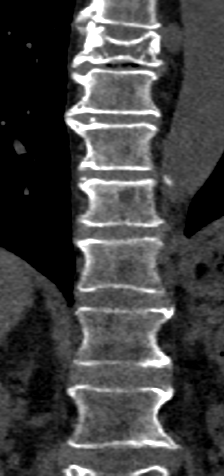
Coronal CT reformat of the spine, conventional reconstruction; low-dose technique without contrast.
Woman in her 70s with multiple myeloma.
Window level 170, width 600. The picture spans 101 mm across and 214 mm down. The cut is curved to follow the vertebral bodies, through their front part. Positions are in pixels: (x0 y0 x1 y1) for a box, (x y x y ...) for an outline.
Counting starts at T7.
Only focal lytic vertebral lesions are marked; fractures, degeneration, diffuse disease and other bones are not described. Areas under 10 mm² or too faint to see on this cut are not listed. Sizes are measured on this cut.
Vertebrae in view: T7 to L3.
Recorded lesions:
- Osteolytic lesion, 22 x 6 mm, seen as 2 separate areas, of which the first was measured, (93 42 140 57) and (139 38 150 60); mean about 60 HU.
- Osteolytic lesion, 9 x 5 mm, at (117 80 134 93).
- Osteolytic lesion, 5 x 4 mm, at (120 146 130 155).
- Osteolytic lesion, 8 x 7 mm, at (119 188 135 204); mean about 30 HU.
- Osteolytic lesion, 11 x 8 mm, at (115 260 131 283); mean about 30 HU.
- Osteolytic lesion, partly visible, seen as 2 separate areas, (102 465 144 475) and (141 472 157 475); mean about 30 HU.